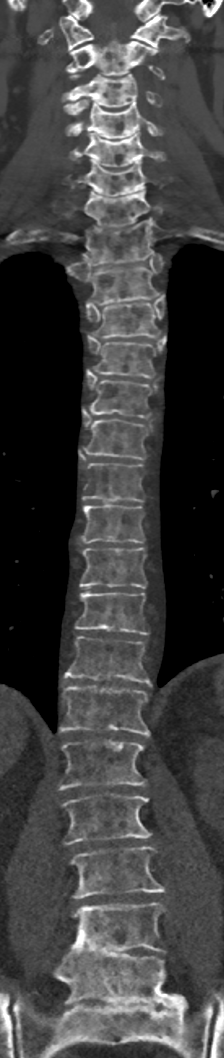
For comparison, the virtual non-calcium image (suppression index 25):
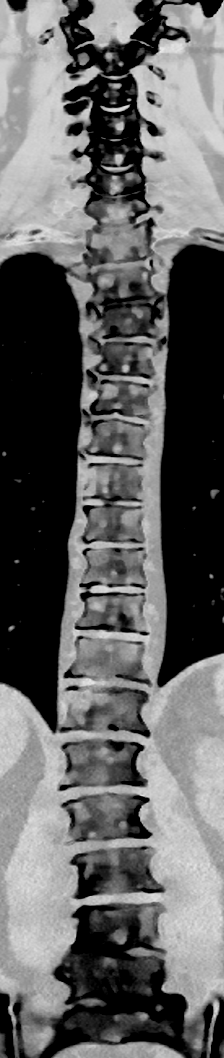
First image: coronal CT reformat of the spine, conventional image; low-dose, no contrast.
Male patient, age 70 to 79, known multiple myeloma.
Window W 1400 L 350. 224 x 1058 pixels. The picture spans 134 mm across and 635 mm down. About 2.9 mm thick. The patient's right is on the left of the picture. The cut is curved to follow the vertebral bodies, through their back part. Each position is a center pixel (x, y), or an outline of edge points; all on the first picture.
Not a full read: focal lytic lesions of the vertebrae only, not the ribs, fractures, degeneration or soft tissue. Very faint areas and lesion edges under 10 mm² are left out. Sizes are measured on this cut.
Levels shown: C1 to L5.
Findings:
Focal lytic lesion, 7 x 6 mm, at center (83, 58).
Focal lytic lesion, 6 x 3 mm, at center (108, 56).
Focal lytic lesion, 7 x 5 mm, at center (119, 127).
Focal lytic lesion, 7 x 5 mm, at center (118, 159).
Focal lytic lesion, 5 x 4 mm, at center (128, 176).
Focal lytic lesion, 5 x 3 mm, at center (121, 213).
Focal lytic lesion, 6 x 3 mm, at center (140, 204).
Focal lytic lesion, 16 x 8 mm, at center (132, 234).
Focal lytic lesion, 10 x 7 mm, at center (106, 280).
Focal lytic lesion, 5 x 5 mm, at center (123, 293).
Focal lytic lesion, 5 x 3 mm, at center (128, 322).
Focal lytic lesion, 8 x 5 mm, at center (137, 312).
Focal lytic lesion, 4 x 3 mm, at center (103, 367).
Focal lytic lesion, 5 x 3 mm, at center (124, 368).
Focal lytic lesion, 6 x 5 mm, at center (148, 352).
Focal lytic lesion, 12 x 9 mm, seen as 2 separate areas, of which the first was measured, center (109, 391) and center (119, 404).
Focal lytic lesion, 8 x 4 mm, at center (105, 429).
Focal lytic lesion, 6 x 5 mm, at center (116, 449).
Focal lytic lesion, 18 x 8 mm, seen as 2 separate areas, of which the first was measured, center (89, 481) and center (104, 481).
Focal lytic lesion, 9 x 6 mm, at center (126, 519).
Focal lytic lesion, 9 x 4 mm, at center (96, 607).
Focal lytic lesion, 7 x 4 mm, at center (134, 608).
Focal lytic lesion, 5 x 4 mm, at center (109, 648).
Focal lytic lesion, 9 x 6 mm, seen as 2 separate areas, of which the first was measured, center (100, 751) and center (110, 761).
Focal lytic lesion, 6 x 3 mm, at center (79, 805).
Focal lytic lesion, 4 x 3 mm, at center (121, 824).
Focal lytic lesion, 11 x 8 mm, at center (119, 934).
Focal lytic lesion, 6 x 4 mm, at center (145, 991).